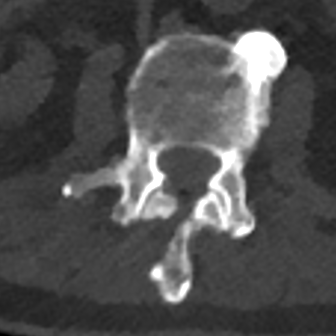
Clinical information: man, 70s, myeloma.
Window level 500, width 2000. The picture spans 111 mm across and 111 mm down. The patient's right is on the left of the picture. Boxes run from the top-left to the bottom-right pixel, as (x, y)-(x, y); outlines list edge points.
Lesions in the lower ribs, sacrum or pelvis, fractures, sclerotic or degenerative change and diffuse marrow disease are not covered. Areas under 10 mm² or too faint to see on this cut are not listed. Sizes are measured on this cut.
Axial CT of the spine, zoomed in, virtual monoenergetic reconstruction at 40 keV; low-dose, no contrast.
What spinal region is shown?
Region: lumbar spine.
The vertebra's cross-section is at (65, 29)-(286, 235).
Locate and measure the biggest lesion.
Focal lytic lesion, 1.6 x 0.6 cm, outline (202, 47) (214, 47) (217, 52) (226, 50) (226, 63) (216, 67) (208, 63) (205, 58) (190, 62) (188, 56) (181, 57) (181, 54) (187, 50) (198, 50).